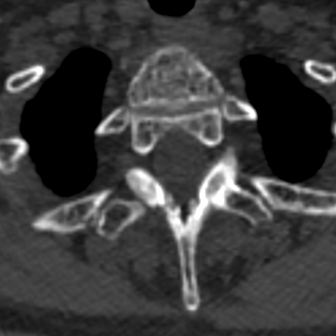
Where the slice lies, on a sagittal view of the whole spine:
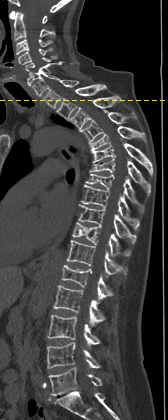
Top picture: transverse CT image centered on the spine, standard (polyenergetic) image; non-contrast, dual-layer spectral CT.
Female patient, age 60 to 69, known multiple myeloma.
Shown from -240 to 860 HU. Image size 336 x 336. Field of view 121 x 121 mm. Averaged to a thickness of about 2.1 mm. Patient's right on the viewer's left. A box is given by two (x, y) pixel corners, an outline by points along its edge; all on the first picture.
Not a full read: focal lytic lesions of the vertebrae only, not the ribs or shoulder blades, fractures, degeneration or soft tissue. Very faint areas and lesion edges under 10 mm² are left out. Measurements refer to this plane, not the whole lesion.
The slice cuts parts of T1, T2 and T3.
Lesions:
Focal lytic lesion, 5 mm, at (174, 79)-(188, 86).
Summary: one focal lytic lesion.